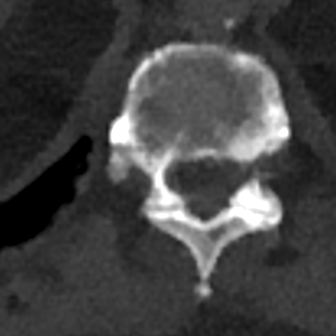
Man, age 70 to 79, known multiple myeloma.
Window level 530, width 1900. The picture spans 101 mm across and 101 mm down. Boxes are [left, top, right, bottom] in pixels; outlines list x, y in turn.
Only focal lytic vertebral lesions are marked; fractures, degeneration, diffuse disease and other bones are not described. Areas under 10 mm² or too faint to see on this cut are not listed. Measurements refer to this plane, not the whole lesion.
Axial CT slice, enlarged on the vertebra, 40 keV virtual monoenergetic image; low-dose, no contrast.
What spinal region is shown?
Thoracic spine.
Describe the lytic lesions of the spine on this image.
Osteolytic lesion, 14 by 7 mm, outline [147, 97, 152, 97, 157, 107, 162, 107, 166, 113, 176, 117, 180, 122, 179, 128, 170, 132, 153, 123, 149, 124, 145, 115, 139, 111, 139, 104].